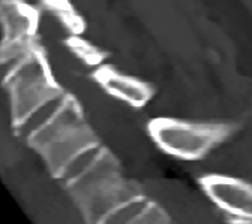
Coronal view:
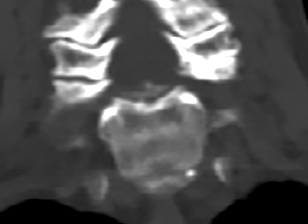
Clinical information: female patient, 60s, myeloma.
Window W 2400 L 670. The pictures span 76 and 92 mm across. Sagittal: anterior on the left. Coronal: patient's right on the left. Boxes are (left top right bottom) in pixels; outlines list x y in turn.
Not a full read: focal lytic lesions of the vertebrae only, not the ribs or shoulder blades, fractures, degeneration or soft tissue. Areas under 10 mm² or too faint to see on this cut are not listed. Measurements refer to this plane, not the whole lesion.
Sagittal and coronal CT close-ups of one vertebra, 40 keV virtual monoenergetic image; low-dose, no contrast.
Region: cervical and thoracic spine.
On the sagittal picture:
6 x 3 mm focal osteolytic lesion, at (22 64 40 75).
6 x 4 mm focal osteolytic lesion, at (64 110 80 125).
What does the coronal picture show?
- 7 x 4 mm focal osteolytic lesion, at (158 108 181 122).
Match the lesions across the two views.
The lesion at (64 110 80 125) (sagittal) is the one at (158 108 181 122) (coronal).